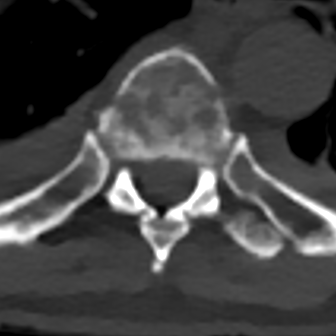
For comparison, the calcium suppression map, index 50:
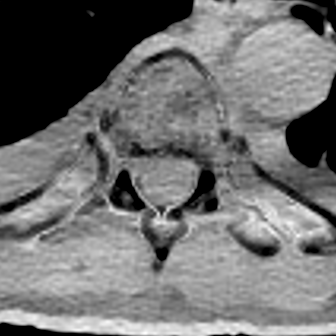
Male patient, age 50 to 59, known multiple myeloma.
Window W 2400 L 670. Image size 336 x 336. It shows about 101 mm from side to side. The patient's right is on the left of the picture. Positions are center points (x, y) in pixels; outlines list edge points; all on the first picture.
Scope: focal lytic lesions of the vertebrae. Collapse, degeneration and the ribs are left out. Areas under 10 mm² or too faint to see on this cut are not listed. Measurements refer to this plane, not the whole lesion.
Top picture: axial CT slice, enlarged on the vertebra, monoenergetic 40 keV image; low-dose technique without contrast.
The slice lies in the thoracic spine.
Findings:
1.4 x 1.2 cm focal lytic lesion, outline (123, 95) (133, 95) (139, 104) (145, 104) (151, 95) (159, 96) (162, 102) (161, 112) (155, 115) (151, 115) (146, 109) (137, 112) (137, 118) (146, 130) (144, 135) (122, 121) (122, 112) (116, 108) (116, 102). Focal lytic lesion, 0.7 x 0.5 cm, in 2 parts (size of the first), outline (182, 64) (193, 69) (197, 77) (195, 81) (186, 84) (180, 81) (176, 70) and center (163, 70). 0.7 x 0.6 cm focal lytic lesion, in 3 parts (size of the first), outline (206, 107) (211, 107) (216, 112) (216, 121) (212, 128) (202, 128) (195, 121) (195, 115), center (211, 94) and center (178, 126).
Summary: three focal lytic lesions. The largest measures 1.4 x 1.2 cm.